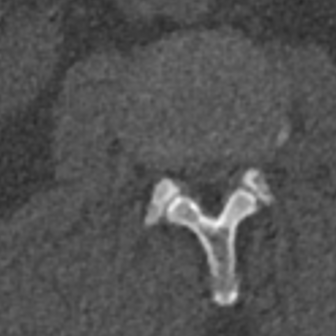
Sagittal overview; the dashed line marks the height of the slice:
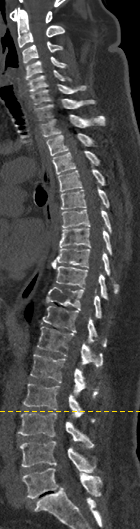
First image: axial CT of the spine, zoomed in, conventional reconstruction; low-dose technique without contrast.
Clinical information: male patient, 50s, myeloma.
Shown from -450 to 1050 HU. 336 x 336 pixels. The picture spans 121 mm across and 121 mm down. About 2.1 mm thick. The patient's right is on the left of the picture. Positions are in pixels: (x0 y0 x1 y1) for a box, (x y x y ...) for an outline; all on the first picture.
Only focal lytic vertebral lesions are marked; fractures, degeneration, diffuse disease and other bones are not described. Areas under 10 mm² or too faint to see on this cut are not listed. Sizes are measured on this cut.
The slice cuts parts of L2 and L3.
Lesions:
No focal lytic lesion is marked on this image.